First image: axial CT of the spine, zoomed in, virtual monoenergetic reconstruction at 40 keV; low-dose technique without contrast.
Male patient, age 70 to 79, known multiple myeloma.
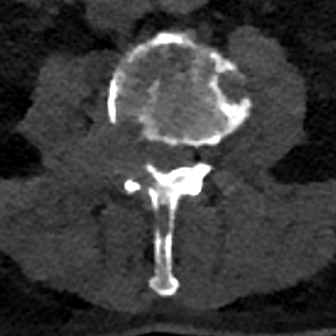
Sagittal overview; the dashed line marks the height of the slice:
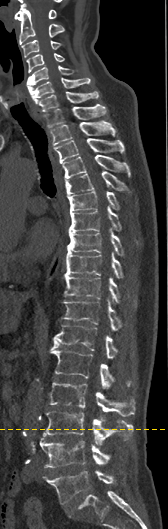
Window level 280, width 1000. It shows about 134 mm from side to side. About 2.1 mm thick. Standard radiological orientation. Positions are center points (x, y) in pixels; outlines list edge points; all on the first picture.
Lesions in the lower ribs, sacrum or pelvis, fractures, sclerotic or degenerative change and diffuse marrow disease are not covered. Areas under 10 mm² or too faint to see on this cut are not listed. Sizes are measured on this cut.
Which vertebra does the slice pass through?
The slice passes through L3.
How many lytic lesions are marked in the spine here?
Three osteolytic lesions.
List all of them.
- Osteolytic lesion, 1.2 x 0.8 cm, outline (122, 115) (134, 116) (137, 123) (143, 124) (141, 134) (138, 137) (126, 135) (118, 127) (118, 117).
- Osteolytic lesion, 2.8 x 1.5 cm, outline (171, 44) (190, 49) (192, 56) (185, 62) (190, 64) (190, 68) (187, 71) (173, 69) (171, 71) (173, 75) (168, 84) (164, 83) (159, 76) (153, 79) (148, 86) (136, 91) (133, 87) (140, 79) (135, 75) (135, 71) (139, 68) (138, 60) (144, 59) (148, 53) (155, 50) (164, 59) (169, 58) (171, 54) (168, 49).
- Osteolytic lesion, 1.3 x 0.8 cm, outline (221, 73) (234, 78) (243, 85) (244, 94) (239, 100) (234, 101) (223, 93) (218, 85) (218, 78).